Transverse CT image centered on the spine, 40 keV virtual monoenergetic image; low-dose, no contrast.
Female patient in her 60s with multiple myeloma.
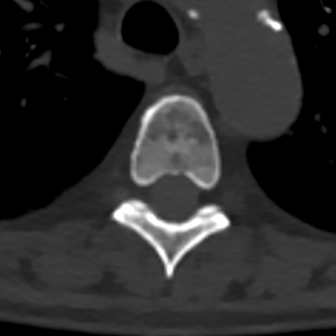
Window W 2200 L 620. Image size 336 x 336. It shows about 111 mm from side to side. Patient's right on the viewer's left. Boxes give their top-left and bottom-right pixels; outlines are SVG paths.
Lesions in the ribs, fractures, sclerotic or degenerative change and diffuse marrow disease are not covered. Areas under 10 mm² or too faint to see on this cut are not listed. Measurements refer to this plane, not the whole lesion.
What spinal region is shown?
Thoracic spine.
Level: T5.
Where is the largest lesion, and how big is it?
- 7 x 4 mm lytic lesion, at x1=196 y1=124 x2=208 y2=143.